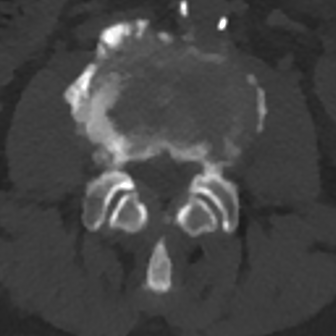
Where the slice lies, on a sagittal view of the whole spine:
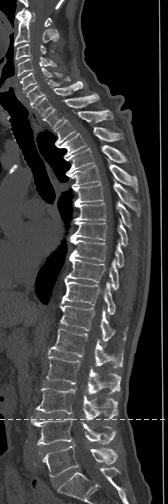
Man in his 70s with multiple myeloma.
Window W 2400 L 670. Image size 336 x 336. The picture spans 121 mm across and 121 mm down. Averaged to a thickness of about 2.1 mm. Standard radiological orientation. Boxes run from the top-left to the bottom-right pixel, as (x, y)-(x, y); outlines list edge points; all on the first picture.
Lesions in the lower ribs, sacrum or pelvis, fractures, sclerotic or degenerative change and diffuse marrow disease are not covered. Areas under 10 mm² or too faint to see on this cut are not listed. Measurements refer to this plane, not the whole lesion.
First image: transverse CT image centered on the spine, virtual monoenergetic reconstruction at 40 keV; unenhanced low-dose dual-energy scan.
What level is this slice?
Levels in the slice: L3 and L4.
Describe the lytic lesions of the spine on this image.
No focal lytic lesion is marked on this image.